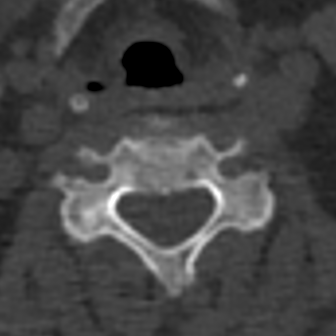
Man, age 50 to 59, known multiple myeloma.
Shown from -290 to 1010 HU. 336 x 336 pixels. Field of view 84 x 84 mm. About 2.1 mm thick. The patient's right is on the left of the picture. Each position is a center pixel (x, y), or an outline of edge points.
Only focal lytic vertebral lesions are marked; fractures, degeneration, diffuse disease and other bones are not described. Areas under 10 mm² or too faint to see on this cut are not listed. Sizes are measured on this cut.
Axial CT slice, enlarged on the vertebra, conventional image; low-dose technique without contrast.
The slice lies in the cervical spine.
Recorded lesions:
No lytic lesion was outlined on this cut.